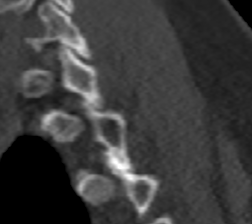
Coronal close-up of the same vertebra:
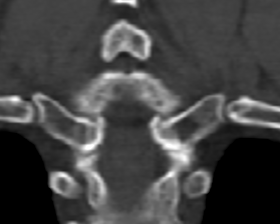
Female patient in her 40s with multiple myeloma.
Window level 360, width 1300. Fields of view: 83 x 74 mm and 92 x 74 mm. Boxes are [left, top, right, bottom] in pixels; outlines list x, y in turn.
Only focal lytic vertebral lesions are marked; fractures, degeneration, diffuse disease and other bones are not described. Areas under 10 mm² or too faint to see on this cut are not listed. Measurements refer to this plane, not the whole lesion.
Sagittal and coronal CT close-ups of one vertebra, conventional reconstruction; low-dose technique without contrast.
The pictures show the cervical and thoracic spine.
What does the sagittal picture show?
[{"label": "osteolytic lesion", "size": "0.6 x 0.5 cm", "location": "[103, 120, 117, 139]"}]
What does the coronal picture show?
[{"label": "osteolytic lesion", "size": "0.7 x 0.6 cm", "location": "[178, 117, 197, 137]"}]
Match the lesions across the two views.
The lesion at [103, 120, 117, 139] (sagittal) is the one at [178, 117, 197, 137] (coronal): 5 mm front to back, 6 mm side to side, 7 mm tall.